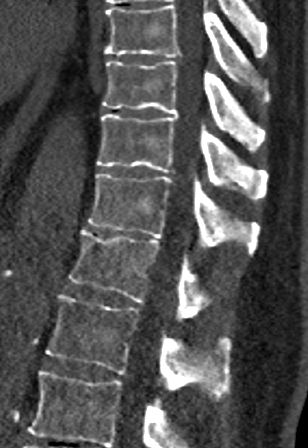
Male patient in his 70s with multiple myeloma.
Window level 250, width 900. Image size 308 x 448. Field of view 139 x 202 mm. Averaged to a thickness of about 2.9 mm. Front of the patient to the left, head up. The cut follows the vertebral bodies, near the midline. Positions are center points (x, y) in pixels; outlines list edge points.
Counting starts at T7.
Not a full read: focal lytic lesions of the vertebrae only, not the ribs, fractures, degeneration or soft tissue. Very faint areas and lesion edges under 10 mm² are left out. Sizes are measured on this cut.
Sagittal reconstruction of a spine CT, standard (polyenergetic) image; non-contrast, dual-layer spectral CT.
Levels shown: T7 to L2.
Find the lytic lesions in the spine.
Lytic lesion, 6 mm, at center (96, 248).